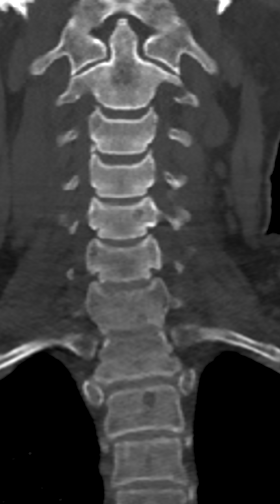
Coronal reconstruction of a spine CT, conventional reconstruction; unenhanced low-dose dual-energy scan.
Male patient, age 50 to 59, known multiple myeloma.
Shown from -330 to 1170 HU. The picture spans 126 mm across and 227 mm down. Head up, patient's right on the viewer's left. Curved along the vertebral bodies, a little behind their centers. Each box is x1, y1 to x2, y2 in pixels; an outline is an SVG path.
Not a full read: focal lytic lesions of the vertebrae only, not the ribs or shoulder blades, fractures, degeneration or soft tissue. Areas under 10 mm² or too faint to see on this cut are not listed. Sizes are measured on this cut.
Levels shown: C1 to T4.
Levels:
C1: x1=30 y1=18 x2=218 y2=74
C2: x1=56 y1=18 x2=198 y2=110
C3: x1=59 y1=107 x2=192 y2=154
C4: x1=63 y1=148 x2=185 y2=198
C5: x1=61 y1=197 x2=190 y2=239
C6: x1=67 y1=236 x2=193 y2=282
C7: x1=84 y1=279 x2=181 y2=332
T1: x1=93 y1=329 x2=181 y2=383
T2: x1=104 y1=385 x2=183 y2=438
T3: x1=113 y1=438 x2=185 y2=485
T4: x1=116 y1=489 x2=185 y2=503
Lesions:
- 9 by 5 mm osteolytic lesion, at x1=152 y1=291 x2=168 y2=304.
- 7 by 6 mm osteolytic lesion, at x1=143 y1=393 x2=155 y2=406.